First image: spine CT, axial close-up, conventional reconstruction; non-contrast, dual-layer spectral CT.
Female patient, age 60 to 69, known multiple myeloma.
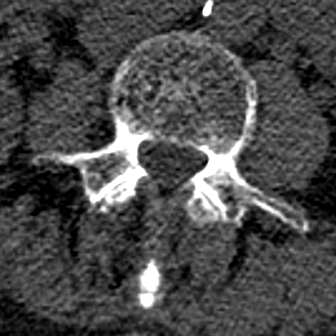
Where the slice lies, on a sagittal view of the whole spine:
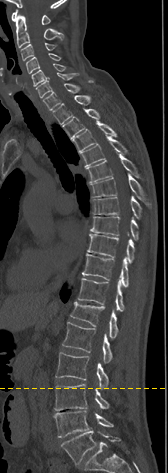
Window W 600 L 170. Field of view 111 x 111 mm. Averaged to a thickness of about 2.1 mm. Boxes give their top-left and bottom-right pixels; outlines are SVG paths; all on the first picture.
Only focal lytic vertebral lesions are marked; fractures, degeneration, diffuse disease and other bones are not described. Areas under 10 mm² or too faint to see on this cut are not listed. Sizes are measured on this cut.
Levels in the slice: L2 and L3.
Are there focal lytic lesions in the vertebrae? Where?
Osteolytic lesion, 0.9 x 0.6 cm, at x1=118 y1=83 x2=137 y2=108. Osteolytic lesion, 0.8 x 0.3 cm, at x1=146 y1=80 x2=160 y2=99.
Total: two osteolytic lesions. The largest measures 0.9 x 0.6 cm.